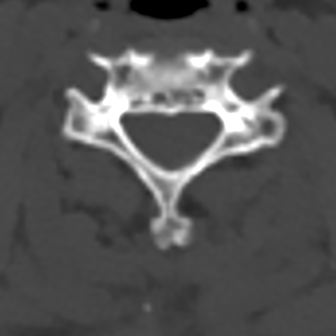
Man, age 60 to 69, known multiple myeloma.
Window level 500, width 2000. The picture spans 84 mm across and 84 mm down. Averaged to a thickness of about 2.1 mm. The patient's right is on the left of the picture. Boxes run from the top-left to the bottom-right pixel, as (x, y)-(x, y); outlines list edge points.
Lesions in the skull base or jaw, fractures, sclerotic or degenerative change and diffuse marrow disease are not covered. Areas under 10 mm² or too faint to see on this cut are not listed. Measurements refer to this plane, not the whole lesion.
Transverse CT image centered on the spine, monoenergetic 40 keV image; low-dose, no contrast.
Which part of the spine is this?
The slice lies in the cervical spine.
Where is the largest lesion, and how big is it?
Lytic lesion, 5 x 4 mm, at (115, 66)-(130, 84).